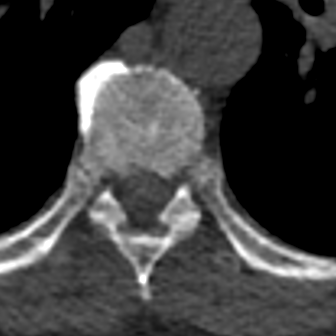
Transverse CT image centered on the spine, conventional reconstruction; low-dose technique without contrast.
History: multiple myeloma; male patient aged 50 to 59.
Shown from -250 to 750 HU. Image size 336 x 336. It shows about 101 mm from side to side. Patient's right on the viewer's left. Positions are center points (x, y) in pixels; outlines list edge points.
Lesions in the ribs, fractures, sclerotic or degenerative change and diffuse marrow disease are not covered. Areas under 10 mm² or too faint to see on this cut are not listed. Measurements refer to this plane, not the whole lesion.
The slice lies in the thoracic spine.
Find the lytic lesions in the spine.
No lytic lesion is recorded on this cut.